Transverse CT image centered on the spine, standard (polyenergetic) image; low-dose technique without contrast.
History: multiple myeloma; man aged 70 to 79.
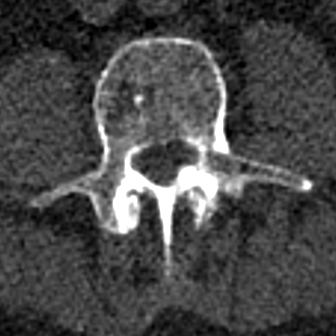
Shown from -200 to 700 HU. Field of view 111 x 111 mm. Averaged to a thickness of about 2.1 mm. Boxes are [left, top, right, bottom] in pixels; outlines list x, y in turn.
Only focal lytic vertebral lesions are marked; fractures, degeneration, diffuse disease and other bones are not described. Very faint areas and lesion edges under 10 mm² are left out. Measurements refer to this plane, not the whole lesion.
The slice lies in the lumbar spine.
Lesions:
| Label | Size on this cut | Position |
|---|---|---|
| lytic lesion | 14 x 7 mm | [107, 81, 133, 122] |